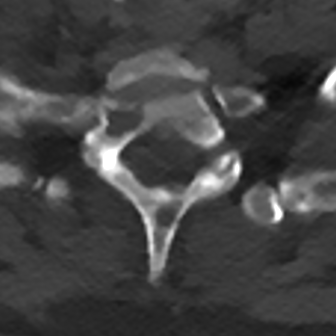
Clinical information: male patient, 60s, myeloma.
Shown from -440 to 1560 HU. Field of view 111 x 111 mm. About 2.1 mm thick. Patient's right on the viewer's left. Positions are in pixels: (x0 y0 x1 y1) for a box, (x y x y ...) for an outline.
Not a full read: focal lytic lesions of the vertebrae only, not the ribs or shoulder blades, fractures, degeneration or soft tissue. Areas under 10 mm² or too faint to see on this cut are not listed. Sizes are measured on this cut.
Axial CT of the spine, zoomed in, virtual monoenergetic reconstruction at 40 keV; low-dose technique without contrast.
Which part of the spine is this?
Region: cervical and thoracic spine.
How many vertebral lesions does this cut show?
One focal osteolytic lesion.
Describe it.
Focal osteolytic lesion, 14 x 10 mm, outline (137 105 143 112 143 118 137 127 130 128 119 136 106 132 109 123 106 118 107 108 113 111 133 111).